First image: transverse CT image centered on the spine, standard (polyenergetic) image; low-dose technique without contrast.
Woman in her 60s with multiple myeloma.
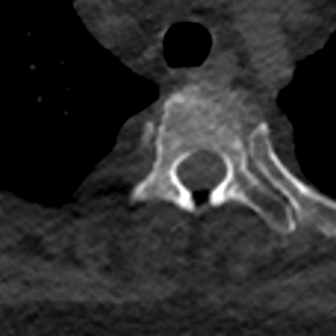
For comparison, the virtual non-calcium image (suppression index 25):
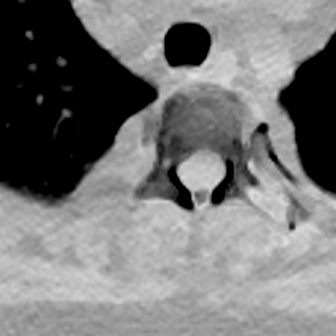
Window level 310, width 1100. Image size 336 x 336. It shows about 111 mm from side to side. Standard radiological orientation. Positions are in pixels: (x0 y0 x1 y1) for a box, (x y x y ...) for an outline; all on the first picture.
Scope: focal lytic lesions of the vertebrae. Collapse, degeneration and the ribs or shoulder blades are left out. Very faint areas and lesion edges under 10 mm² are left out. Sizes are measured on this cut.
Thoracic spine.
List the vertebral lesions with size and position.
No lytic lesion is recorded on this cut.